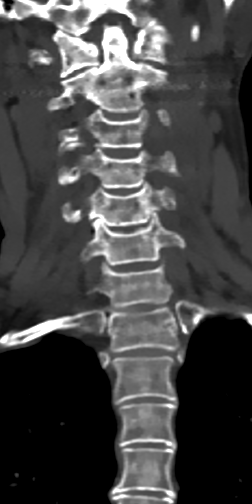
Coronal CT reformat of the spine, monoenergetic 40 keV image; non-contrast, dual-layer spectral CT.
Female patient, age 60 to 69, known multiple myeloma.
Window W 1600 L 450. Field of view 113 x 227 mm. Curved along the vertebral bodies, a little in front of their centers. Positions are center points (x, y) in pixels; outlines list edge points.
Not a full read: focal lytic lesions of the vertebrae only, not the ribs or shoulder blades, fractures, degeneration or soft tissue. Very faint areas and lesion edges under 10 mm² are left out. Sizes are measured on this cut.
Vertebrae in view: C1 to T5.
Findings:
[{"label": "osteolytic lesion", "size": "5 by 4 mm", "location": "center (128, 79)"},
{"label": "osteolytic lesion", "size": "8 by 4 mm", "location": "center (104, 127)"},
{"label": "osteolytic lesion", "size": "6 by 5 mm", "location": "center (163, 481)"}]